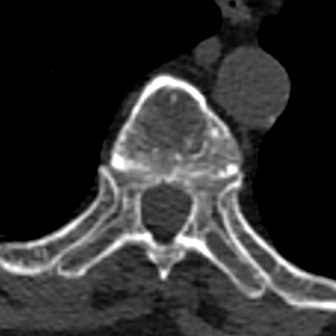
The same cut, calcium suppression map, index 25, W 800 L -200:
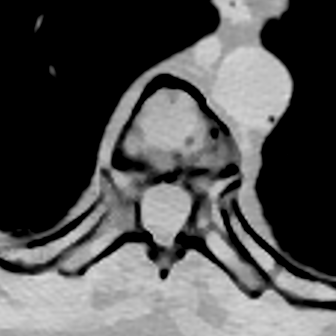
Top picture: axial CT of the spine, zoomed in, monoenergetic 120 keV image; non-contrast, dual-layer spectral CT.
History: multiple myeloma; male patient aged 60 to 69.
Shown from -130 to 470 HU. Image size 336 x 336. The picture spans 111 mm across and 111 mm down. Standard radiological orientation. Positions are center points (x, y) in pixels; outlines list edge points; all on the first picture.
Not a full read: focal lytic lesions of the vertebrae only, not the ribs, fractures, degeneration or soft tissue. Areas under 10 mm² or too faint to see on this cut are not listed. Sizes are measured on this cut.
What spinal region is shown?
The slice lies in the thoracic spine.
The slice cuts parts of T6 and T7.
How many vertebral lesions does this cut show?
One focal lytic lesion.
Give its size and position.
- 0.9 x 0.5 cm focal lytic lesion, at center (218, 245).